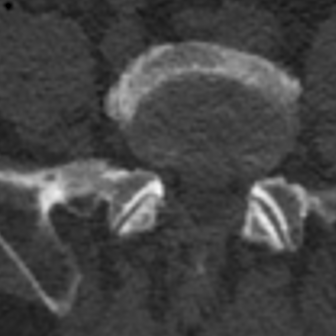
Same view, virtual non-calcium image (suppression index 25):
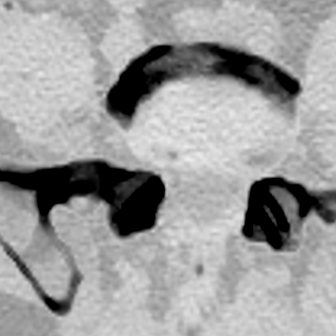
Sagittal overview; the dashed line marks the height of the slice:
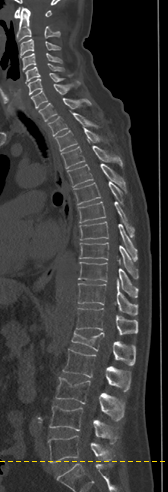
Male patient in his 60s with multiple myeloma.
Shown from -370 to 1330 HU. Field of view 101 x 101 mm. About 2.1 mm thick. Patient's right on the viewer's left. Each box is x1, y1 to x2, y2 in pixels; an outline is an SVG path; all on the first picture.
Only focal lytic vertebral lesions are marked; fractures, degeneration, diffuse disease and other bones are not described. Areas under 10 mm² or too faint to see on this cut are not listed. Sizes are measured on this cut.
Top picture: axial CT of the spine, zoomed in, conventional reconstruction; non-contrast, dual-layer spectral CT.
This is L5.
Vertebra: x1=106 y1=42 x2=299 y2=248.
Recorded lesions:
No focal lytic lesion is marked on this image.